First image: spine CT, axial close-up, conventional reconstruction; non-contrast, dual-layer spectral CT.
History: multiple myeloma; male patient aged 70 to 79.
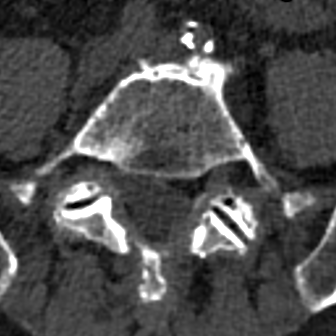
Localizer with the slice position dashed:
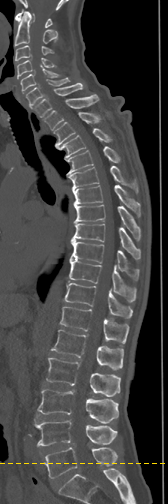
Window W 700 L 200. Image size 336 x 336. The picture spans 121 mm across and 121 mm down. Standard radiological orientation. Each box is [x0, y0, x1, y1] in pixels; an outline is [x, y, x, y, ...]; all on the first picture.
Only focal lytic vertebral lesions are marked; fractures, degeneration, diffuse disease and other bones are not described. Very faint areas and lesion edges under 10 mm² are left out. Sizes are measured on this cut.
The slice passes through L5.
Vertebra: [41, 56, 274, 299].
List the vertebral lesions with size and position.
No lytic lesion is recorded on this cut.